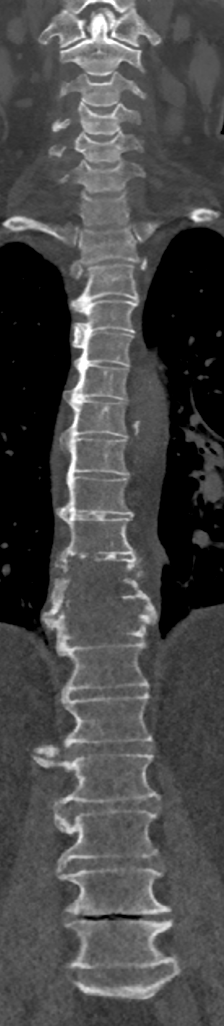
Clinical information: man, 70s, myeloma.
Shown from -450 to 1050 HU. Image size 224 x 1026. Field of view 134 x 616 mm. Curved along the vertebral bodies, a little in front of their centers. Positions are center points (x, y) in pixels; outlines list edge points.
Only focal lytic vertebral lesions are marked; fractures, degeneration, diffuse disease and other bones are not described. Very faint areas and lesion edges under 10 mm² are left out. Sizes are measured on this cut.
Spine CT, coronal reformat, conventional reconstruction; low-dose technique without contrast.
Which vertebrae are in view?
The image shows C1 to L5.
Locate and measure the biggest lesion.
54 mm lytic lesion, outline (71, 561) (125, 562) (123, 571) (132, 573) (119, 576) (117, 580) (129, 585) (134, 592) (127, 591) (120, 597) (124, 601) (141, 600) (142, 609) (135, 604) (136, 610) (122, 611) (116, 617) (109, 611) (103, 626) (81, 633) (75, 625) (70, 632) (62, 607) (65, 604) (66, 611) (71, 611) (71, 600) (64, 600) (72, 580) (66, 573).
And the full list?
- 8 mm lytic lesion, at center (88, 489).
- 5 mm lytic lesion, at center (92, 527).
- 54 mm lytic lesion, outline (71, 561) (125, 562) (123, 571) (132, 573) (119, 576) (117, 580) (129, 585) (134, 592) (127, 591) (120, 597) (124, 601) (141, 600) (142, 609) (135, 604) (136, 610) (122, 611) (116, 617) (109, 611) (103, 626) (81, 633) (75, 625) (70, 632) (62, 607) (65, 604) (66, 611) (71, 611) (71, 600) (64, 600) (72, 580) (66, 573).
- 8 mm lytic lesion, in 2 parts (size of the first), center (117, 671) and center (103, 677).
- 5 mm lytic lesion, at center (96, 786).
- 5 mm lytic lesion, at center (128, 824).